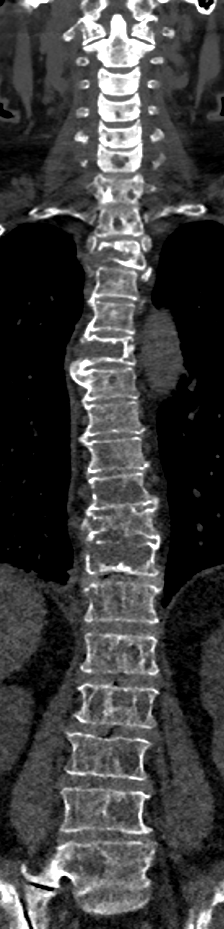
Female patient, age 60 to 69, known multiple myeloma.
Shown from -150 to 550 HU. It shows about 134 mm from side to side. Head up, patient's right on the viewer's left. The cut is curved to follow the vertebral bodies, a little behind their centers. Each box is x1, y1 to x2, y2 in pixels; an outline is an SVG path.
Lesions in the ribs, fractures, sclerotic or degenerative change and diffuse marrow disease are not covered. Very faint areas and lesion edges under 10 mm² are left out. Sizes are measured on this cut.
Spine CT, coronal reformat, conventional image; low-dose technique without contrast.
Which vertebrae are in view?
The image shows C1 to L5.
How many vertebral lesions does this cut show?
21 focal lytic lesions.
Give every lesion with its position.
- 10 by 5 mm focal lytic lesion, at x1=113 y1=157 x2=128 y2=167.
- 5 by 3 mm focal lytic lesion, at x1=129 y1=191 x2=133 y2=198.
- 7 by 5 mm focal lytic lesion, in 2 parts (size of the first), x1=113 y1=217 x2=121 y2=228 and x1=102 y1=213 x2=107 y2=222.
- 19 by 7 mm focal lytic lesion, at x1=99 y1=248 x2=130 y2=259.
- 11 by 8 mm focal lytic lesion, in 2 parts (size of the first), x1=99 y1=271 x2=111 y2=287 and x1=127 y1=287 x2=134 y2=294.
- 5 by 4 mm focal lytic lesion, in 2 parts (size of the first), x1=121 y1=318 x2=127 y2=326 and x1=124 y1=308 x2=129 y2=315.
- 24 by 10 mm focal lytic lesion, at x1=83 y1=341 x2=123 y2=357.
- 6 by 4 mm focal lytic lesion, at x1=109 y1=375 x2=116 y2=384.
- 14 by 8 mm focal lytic lesion, at x1=96 y1=443 x2=110 y2=463.
- 29 by 14 mm focal lytic lesion, outline M113 479H118L117 484L121 487H124L129 481H135L142 491L139 497L140 499L135 502H107L99 500L95 491L96 482H106Z.
- 7 by 6 mm focal lytic lesion, at x1=132 y1=518 x2=142 y2=527.
- 38 by 17 mm focal lytic lesion, outline M113 542L117 544L125 542L137 547L148 546L150 548L149 558L136 568L121 560L116 565H106L98 561V569H92L90 567V544H111Z.
- 13 by 9 mm focal lytic lesion, in 2 parts (size of the first), x1=104 y1=582 x2=119 y2=602 and x1=88 y1=589 x2=103 y2=612.
- 32 by 17 mm focal lytic lesion, in 3 parts (size of the first), outline M96 636L108 642L107 650L102 654L105 658L109 659L112 655V650L120 642H123L126 646H131L134 644L139 650L137 662L132 661V658L123 652L116 654L114 664L115 666H110L96 655L98 647L91 643V638Z, x1=145 y1=656 x2=150 y2=667 and x1=143 y1=641 x2=149 y2=651.
- 19 by 9 mm focal lytic lesion, in 4 parts (size of the first), x1=88 y1=690 x2=103 y2=719, x1=135 y1=692 x2=149 y2=721, x1=111 y1=691 x2=131 y2=706 and x1=86 y1=688 x2=93 y2=695.
- 9 by 4 mm focal lytic lesion, at x1=77 y1=756 x2=83 y2=769.
- 16 by 12 mm focal lytic lesion, in 2 parts (size of the first), x1=119 y1=748 x2=139 y2=773 and x1=101 y1=757 x2=113 y2=764.
- 7 by 3 mm focal lytic lesion, at x1=71 y1=807 x2=75 y2=817.
- 21 by 16 mm focal lytic lesion, at x1=107 y1=796 x2=137 y2=825.
- 24 by 17 mm focal lytic lesion, outline M84 848H86L90 853L96 850L104 857L103 862L105 866L101 877L96 875L85 876L82 873L79 875L74 871H68L67 865L71 861L83 858L85 855L83 851Z.
- 7 by 4 mm focal lytic lesion, at x1=124 y1=867 x2=134 y2=873.